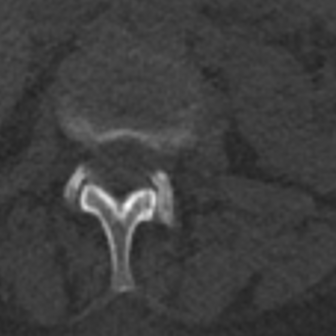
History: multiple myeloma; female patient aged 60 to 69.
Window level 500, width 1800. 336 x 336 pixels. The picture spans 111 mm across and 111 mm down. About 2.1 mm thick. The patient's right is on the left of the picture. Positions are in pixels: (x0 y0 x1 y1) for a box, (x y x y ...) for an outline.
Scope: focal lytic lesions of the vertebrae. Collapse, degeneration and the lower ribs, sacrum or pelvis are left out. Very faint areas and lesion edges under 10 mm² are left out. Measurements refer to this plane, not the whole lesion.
Axial CT of the spine, zoomed in, conventional reconstruction; low-dose, no contrast.
Lumbar spine.
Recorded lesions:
No lytic lesion is recorded on this cut.